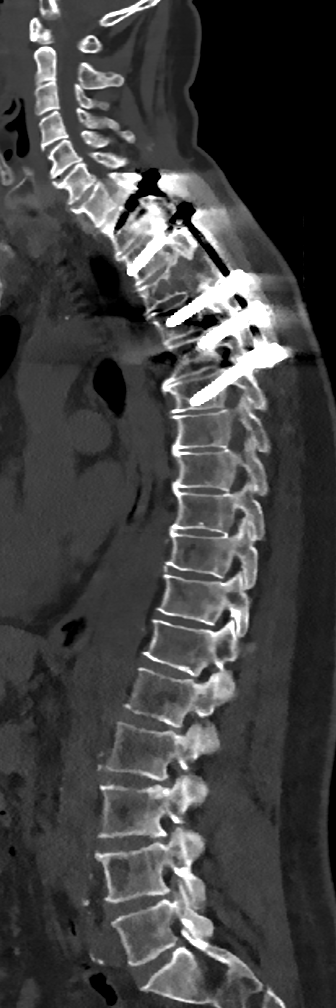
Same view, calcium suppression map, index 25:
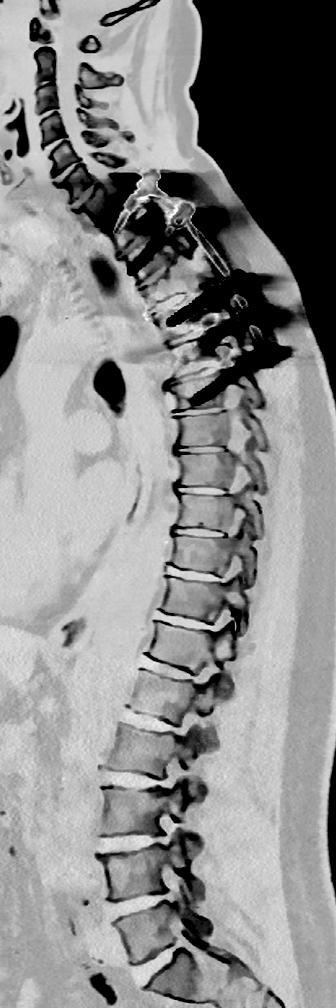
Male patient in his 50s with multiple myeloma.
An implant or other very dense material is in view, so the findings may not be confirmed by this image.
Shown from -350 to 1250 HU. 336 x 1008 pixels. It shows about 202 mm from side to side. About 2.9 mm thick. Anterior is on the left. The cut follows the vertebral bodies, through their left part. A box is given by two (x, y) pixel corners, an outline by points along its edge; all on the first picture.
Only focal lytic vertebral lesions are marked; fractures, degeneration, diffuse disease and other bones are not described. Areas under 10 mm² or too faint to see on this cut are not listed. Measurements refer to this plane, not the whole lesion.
Top picture: sagittal CT reformat of the spine, 40 keV virtual monoenergetic image; low-dose technique without contrast.
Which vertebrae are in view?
Levels shown: C1 to L5.
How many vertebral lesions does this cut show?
Twelve osteolytic lesions.
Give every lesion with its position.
0.5 x 0.3 cm osteolytic lesion, at (54, 152)-(59, 160).
0.6 x 0.3 cm osteolytic lesion, at (70, 172)-(79, 178).
0.8 x 0.5 cm osteolytic lesion, at (117, 234)-(125, 246).
2.2 x 1.4 cm osteolytic lesion, outline (173, 270) (183, 280) (185, 289) (181, 291) (176, 290) (173, 293) (166, 291) (162, 298) (159, 299) (150, 296) (150, 290) (150, 292) (153, 294) (158, 287) (158, 282) (161, 279) (165, 280) (168, 284) (171, 282) (171, 272).
1.2 x 0.5 cm osteolytic lesion, at (182, 544)-(194, 562).
1.2 x 0.4 cm osteolytic lesion, at (174, 583)-(186, 599).
0.4 x 0.3 cm osteolytic lesion, at (208, 596)-(214, 601).
1.0 x 0.7 cm osteolytic lesion, at (217, 643)-(229, 657).
2.0 x 1.2 cm osteolytic lesion, outline (161, 691) (166, 691) (170, 694) (176, 695) (176, 700) (171, 701) (168, 697) (164, 697) (162, 705) (158, 706) (157, 710) (154, 712) (149, 711) (144, 705) (145, 700) (143, 699) (143, 697) (147, 695) (147, 703) (149, 705) (154, 706) (158, 701) (151, 696).
1.0 x 0.8 cm osteolytic lesion, at (116, 806)-(128, 822).
0.5 x 0.4 cm osteolytic lesion, at (170, 805)-(176, 811).
2.0 x 1.2 cm osteolytic lesion, in 2 parts (size of the first), (109, 860)-(129, 890) and (150, 860)-(154, 868).